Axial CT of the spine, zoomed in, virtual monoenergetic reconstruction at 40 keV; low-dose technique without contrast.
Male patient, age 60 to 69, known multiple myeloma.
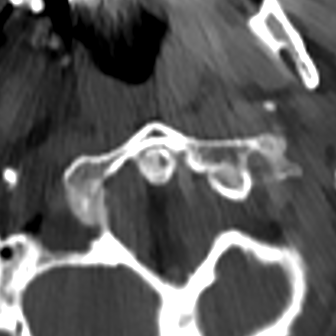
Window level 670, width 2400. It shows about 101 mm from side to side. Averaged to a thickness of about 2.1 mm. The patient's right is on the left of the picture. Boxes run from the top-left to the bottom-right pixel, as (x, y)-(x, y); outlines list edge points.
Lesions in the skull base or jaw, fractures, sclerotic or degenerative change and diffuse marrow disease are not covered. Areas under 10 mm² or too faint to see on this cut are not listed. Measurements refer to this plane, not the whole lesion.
The slice cuts parts of C1 and C2.
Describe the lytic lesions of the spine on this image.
No lytic lesion was outlined on this cut.